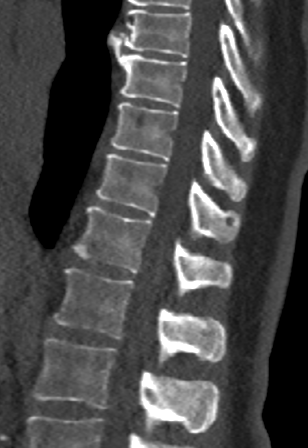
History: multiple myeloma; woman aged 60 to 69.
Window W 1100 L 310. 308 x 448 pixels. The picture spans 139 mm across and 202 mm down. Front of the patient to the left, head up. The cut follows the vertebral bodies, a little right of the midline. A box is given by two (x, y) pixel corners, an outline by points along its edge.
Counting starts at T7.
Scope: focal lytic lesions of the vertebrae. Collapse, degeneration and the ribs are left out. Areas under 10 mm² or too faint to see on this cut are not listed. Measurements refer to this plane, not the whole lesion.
Sagittal CT reformat of the spine, conventional reconstruction; low-dose, no contrast.
The image shows T7 to L3.
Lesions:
| Label | Size on this cut | Position |
|---|---|---|
| focal osteolytic lesion | 5 x 3 mm | (137, 114)-(143, 125) |
| focal osteolytic lesion | 5 x 3 mm | (122, 169)-(131, 176) |